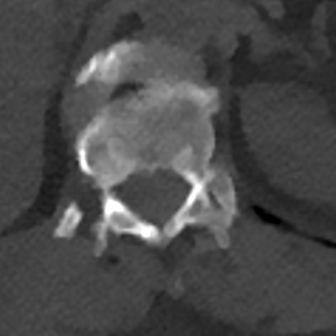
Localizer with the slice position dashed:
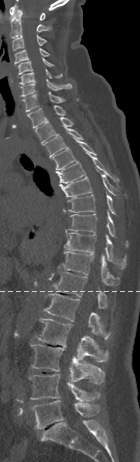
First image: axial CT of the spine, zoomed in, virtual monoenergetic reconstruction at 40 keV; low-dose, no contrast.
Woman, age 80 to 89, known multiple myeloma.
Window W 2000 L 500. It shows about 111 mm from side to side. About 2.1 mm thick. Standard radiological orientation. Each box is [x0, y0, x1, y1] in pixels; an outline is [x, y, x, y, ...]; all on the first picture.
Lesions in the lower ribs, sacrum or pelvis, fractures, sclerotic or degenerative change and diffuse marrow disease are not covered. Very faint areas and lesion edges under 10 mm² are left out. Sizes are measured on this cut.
Levels in the slice: T12 and L1.
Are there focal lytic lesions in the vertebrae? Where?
No lytic lesion was outlined on this cut.